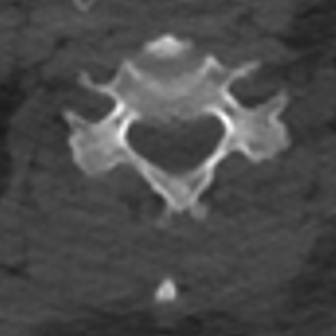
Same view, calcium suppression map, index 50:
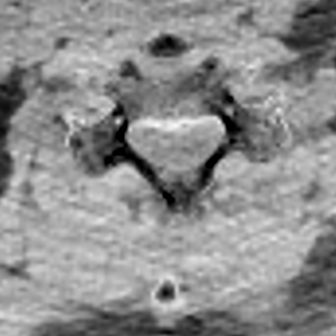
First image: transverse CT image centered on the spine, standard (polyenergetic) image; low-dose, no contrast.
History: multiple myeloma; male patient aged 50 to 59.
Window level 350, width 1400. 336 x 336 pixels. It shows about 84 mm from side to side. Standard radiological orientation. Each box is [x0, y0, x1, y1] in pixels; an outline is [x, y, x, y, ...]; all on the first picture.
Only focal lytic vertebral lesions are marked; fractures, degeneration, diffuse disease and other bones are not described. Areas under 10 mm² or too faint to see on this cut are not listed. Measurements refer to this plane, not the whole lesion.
The slice lies in the cervical spine.
The vertebra's cross-section is at [66, 57, 287, 224].
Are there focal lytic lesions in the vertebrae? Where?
No lytic lesion is recorded on this cut.